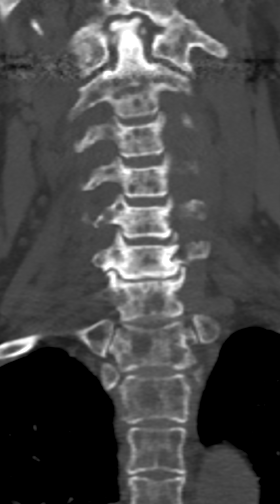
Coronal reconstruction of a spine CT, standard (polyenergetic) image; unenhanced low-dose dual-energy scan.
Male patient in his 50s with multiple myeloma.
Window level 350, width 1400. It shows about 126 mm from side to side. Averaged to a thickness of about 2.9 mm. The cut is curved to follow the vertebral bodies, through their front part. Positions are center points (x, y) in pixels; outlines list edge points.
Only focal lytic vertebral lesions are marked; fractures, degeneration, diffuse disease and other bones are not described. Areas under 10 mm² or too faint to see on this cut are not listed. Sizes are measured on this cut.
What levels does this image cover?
The image shows C1 to T4.
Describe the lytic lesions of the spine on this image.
17 by 9 mm lytic lesion, outline (141, 75) (145, 75) (148, 79) (147, 88) (132, 93) (121, 94) (118, 98) (114, 96) (120, 88) (119, 86) (113, 85) (114, 79) (128, 79) (126, 83) (127, 86) (137, 87) (141, 84) (138, 80).
8 by 3 mm lytic lesion, at center (141, 132).
4 by 4 mm lytic lesion, at center (151, 182).
7 by 4 mm lytic lesion, at center (144, 225).
6 by 3 mm lytic lesion, at center (148, 261).
11 by 8 mm lytic lesion, at center (153, 303).
12 by 9 mm lytic lesion, in 2 parts (size of the first), center (142, 344) and center (174, 353).
22 by 14 mm lytic lesion, at center (159, 395).
24 by 14 mm lytic lesion, in 2 parts (size of the first), outline (174, 432) (178, 432) (179, 435) (176, 451) (174, 453) (178, 463) (176, 466) (159, 465) (158, 454) (156, 452) (151, 456) (150, 464) (137, 464) (137, 459) (141, 458) (145, 451) (151, 452) (154, 449) (170, 450) (173, 445) (171, 435) and center (147, 438).
Partly shown lytic lesion, in 2 parts, center (162, 499) and center (143, 499).